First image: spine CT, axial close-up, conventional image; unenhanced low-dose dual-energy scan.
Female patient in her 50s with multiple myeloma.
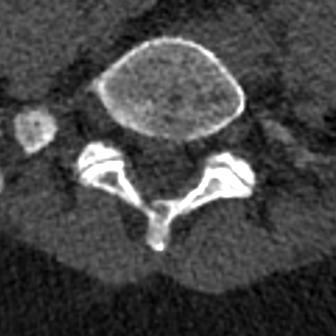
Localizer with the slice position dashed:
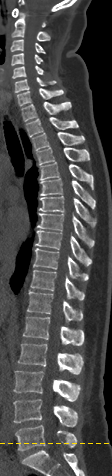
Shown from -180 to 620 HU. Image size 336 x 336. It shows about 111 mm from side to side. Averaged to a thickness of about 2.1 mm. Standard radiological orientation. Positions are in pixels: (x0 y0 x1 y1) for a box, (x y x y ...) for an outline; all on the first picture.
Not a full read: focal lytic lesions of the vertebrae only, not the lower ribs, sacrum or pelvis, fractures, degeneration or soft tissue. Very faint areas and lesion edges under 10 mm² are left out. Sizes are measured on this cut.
This is L5.
Lesions:
- Lytic lesion, 1.5 x 0.9 cm, outline (172 92 181 95 181 104 176 109 176 115 180 119 192 120 192 126 183 135 175 135 163 120 163 115 171 112 168 99); attenuation near 90 HU.
- Lytic lesion, 1.2 x 0.5 cm, at (193 92 229 109); attenuation near 60 HU.